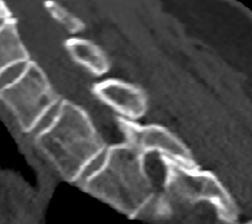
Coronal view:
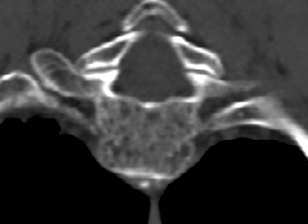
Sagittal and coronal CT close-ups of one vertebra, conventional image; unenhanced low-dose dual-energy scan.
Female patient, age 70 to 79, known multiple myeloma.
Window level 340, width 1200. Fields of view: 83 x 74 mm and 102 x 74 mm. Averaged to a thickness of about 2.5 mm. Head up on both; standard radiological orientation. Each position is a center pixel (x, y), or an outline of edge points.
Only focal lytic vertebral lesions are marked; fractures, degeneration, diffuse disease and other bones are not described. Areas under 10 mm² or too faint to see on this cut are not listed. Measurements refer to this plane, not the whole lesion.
Cervical and thoracic spine.
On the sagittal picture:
[{"label": "lytic lesion", "size": "14 x 5 mm", "location": "outline (48, 138) (58, 143) (63, 151) (76, 160) (76, 167) (73, 170) (64, 168) (45, 147) (44, 142)", "density": "mean about 40 HU"},
{"label": "lytic lesion", "size": "5 x 4 mm", "location": "center (125, 160)"},
{"label": "lytic lesion", "size": "6 x 3 mm", "location": "center (125, 195)"}]
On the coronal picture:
[{"label": "lytic lesion", "size": "8 x 4 mm", "location": "center (117, 149)"},
{"label": "lytic lesion", "size": "9 x 4 mm", "location": "center (178, 157)"}]
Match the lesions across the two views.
The lesion at center (60, 154) (sagittal) is the one at center (178, 157) (coronal).